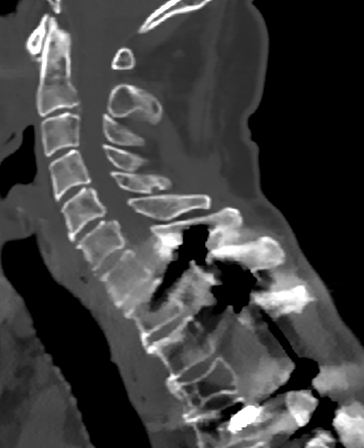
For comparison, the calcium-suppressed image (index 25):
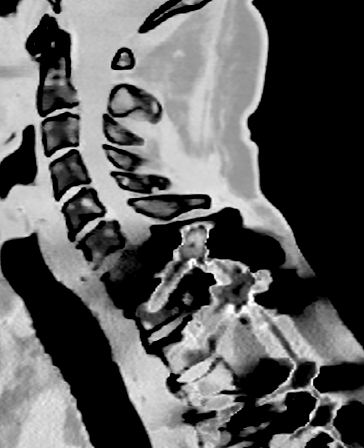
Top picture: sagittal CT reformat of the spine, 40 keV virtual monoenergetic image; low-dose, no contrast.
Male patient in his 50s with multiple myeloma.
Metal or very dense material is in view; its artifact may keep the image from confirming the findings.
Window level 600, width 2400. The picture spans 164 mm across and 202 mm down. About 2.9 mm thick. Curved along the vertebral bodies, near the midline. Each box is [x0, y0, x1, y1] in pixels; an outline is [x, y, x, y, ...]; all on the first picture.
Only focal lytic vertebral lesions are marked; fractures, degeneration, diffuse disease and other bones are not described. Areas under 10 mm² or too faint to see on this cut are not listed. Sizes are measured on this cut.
The image shows C1 to T5.
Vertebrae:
C1: [27, 14, 134, 68]; C2: [36, 19, 161, 123]; C3: [40, 111, 141, 155]; C4: [49, 144, 145, 199]; C5: [62, 171, 169, 240]; C6: [77, 195, 210, 269]; C7: [101, 208, 239, 306]; T1: [125, 240, 282, 345]; T2: [146, 287, 308, 382]; T3: [168, 358, 239, 418]; T4: [188, 394, 337, 447]; T5: [252, 437, 326, 447]
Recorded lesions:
Osteolytic lesion, 5 x 3 mm, at [83, 199, 93, 207]. 5 x 3 mm osteolytic lesion, at [105, 229, 115, 236]. Osteolytic lesion, 16 x 12 mm, outline [216, 366, 222, 366, 228, 373, 232, 388, 220, 389, 206, 396, 202, 396, 198, 391, 197, 383, 207, 377]. 4 x 3 mm osteolytic lesion, at [211, 433, 219, 440].
Total: four osteolytic lesions. Largest: 16 x 12 mm.